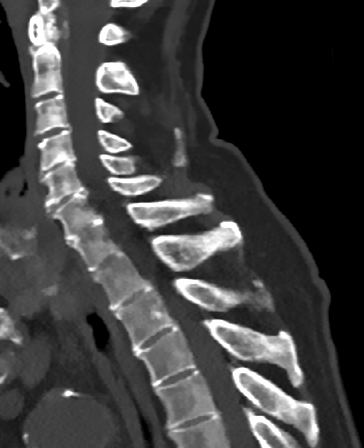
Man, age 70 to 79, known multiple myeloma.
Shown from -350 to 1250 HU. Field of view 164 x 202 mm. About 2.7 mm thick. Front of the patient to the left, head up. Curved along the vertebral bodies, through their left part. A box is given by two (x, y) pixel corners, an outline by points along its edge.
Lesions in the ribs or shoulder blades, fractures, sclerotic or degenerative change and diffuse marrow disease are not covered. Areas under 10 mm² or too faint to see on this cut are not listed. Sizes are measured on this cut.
Sagittal CT reformat of the spine, 40 keV virtual monoenergetic image; low-dose technique without contrast.
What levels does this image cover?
The image shows C1 to T5.
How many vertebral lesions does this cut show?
Two focal lytic lesions.
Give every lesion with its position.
- 0.4 x 0.4 cm focal lytic lesion, at (53, 176)-(61, 184).
- Partly shown focal lytic lesion, at (190, 432)-(204, 447).